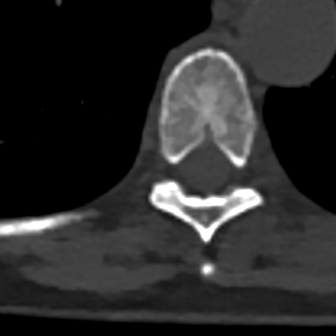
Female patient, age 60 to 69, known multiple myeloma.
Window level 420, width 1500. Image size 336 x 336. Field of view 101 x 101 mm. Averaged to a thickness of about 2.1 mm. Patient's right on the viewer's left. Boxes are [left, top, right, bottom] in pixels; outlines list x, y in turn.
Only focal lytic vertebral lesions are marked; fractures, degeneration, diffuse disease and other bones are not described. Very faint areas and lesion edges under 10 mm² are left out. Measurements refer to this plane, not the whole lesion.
Axial CT of the spine, zoomed in, virtual monoenergetic reconstruction at 40 keV; non-contrast, dual-layer spectral CT.
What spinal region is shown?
Region: thoracic spine.
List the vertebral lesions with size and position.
Lytic lesion, 5 x 4 mm, at [194, 57, 206, 71].